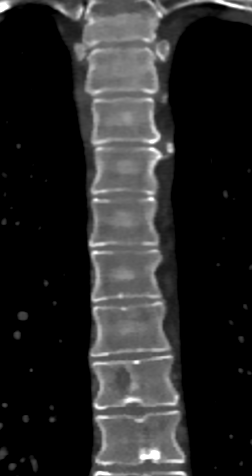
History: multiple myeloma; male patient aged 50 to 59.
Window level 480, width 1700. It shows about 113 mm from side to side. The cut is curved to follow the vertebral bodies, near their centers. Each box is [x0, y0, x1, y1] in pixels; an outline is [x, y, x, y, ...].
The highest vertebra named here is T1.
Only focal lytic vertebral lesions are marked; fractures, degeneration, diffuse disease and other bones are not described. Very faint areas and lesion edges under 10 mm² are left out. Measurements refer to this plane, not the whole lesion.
Spine CT, coronal reformat, 40 keV virtual monoenergetic image; low-dose technique without contrast.
Levels shown: T1 to T10.
Recorded lesions:
Partly visible focal lytic lesion, outline [101, 0, 134, 0, 135, 2, 146, 2, 148, 10, 141, 8, 136, 12, 118, 11, 111, 14, 93, 12, 91, 10, 93, 6, 100, 4, 102, 2]. 11 by 7 mm focal lytic lesion, at [114, 367, 129, 390].
In all, two focal lytic lesions on this image.